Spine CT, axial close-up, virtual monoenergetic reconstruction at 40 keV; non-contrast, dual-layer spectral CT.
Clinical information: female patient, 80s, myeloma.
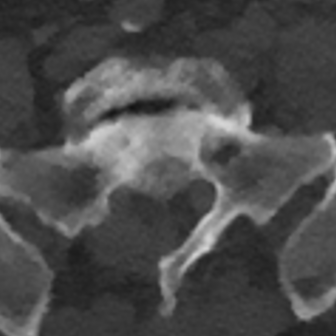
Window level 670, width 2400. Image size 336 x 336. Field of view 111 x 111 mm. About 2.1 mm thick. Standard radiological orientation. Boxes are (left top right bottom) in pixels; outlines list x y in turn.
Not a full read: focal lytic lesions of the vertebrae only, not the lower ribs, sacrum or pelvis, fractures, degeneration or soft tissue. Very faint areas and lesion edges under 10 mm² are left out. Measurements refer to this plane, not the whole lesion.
Region: lumbar spine.
This is L5.
Vertebra: (65 57 219 116).
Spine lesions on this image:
No focal lytic lesion is marked on this image.